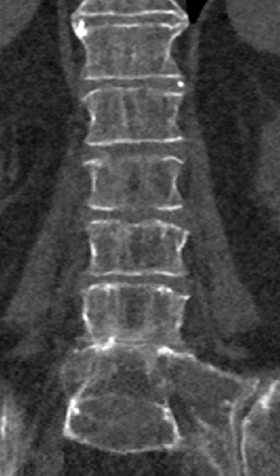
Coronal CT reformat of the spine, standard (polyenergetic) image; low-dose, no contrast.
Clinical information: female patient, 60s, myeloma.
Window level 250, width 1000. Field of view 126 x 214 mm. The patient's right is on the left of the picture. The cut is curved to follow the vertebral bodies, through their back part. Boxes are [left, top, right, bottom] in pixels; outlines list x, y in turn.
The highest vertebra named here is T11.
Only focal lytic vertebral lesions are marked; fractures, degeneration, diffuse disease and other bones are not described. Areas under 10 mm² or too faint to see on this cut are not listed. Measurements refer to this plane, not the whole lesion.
Vertebrae in view: T11 to L5.
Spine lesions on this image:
- Osteolytic lesion, 10 x 8 mm, at [154, 174, 170, 195].
- Osteolytic lesion, 16 x 13 mm, at [129, 237, 163, 266].
- Osteolytic lesion, 6 x 5 mm, at [91, 312, 103, 323].
- Osteolytic lesion, 18 x 13 mm, at [121, 289, 149, 326].
- Osteolytic lesion, 20 x 11 mm, at [112, 369, 156, 396].